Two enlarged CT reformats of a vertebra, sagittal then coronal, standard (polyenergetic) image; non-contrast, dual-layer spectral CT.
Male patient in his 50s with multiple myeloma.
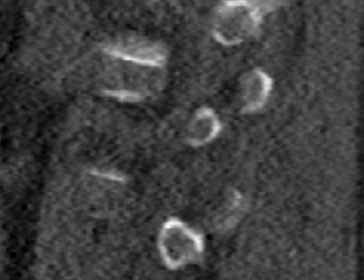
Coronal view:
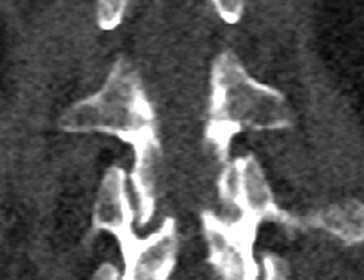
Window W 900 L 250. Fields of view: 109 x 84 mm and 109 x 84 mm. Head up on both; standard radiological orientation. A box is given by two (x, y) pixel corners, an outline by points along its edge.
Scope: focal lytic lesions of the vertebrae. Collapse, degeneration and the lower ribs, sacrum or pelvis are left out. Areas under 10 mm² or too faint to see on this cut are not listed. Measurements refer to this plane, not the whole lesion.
Region: lumbar spine.
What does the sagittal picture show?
- 7 mm focal osteolytic lesion, at (190, 120)-(209, 135).
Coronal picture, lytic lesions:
- 6 mm focal osteolytic lesion, at (77, 108)-(95, 123).
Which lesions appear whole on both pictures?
The lesion at (190, 120)-(209, 135) (sagittal) is the one at (77, 108)-(95, 123) (coronal): 6 mm front to back, 6 mm side to side, 5 mm tall.